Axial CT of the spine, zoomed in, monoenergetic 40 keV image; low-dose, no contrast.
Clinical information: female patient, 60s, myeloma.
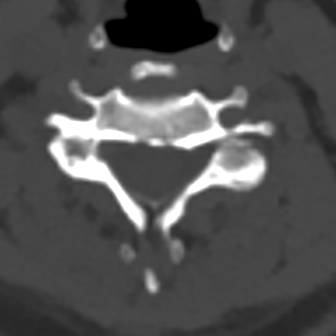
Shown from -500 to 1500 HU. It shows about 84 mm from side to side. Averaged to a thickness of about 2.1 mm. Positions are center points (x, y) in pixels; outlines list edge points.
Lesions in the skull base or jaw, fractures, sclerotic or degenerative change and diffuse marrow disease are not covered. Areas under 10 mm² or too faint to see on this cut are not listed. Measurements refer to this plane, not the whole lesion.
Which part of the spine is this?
The slice lies in the cervical spine.
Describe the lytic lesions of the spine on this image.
No lytic lesion is recorded on this cut.